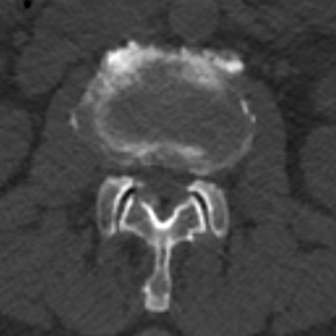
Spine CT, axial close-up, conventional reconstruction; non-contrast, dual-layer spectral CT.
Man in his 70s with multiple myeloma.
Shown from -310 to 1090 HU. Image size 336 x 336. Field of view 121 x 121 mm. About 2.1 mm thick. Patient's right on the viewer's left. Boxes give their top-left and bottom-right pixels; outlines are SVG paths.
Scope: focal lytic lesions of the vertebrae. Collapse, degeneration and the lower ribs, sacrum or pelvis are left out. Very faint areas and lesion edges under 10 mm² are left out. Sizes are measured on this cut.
Region: lumbar spine.
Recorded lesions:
No lytic lesion is recorded on this cut.